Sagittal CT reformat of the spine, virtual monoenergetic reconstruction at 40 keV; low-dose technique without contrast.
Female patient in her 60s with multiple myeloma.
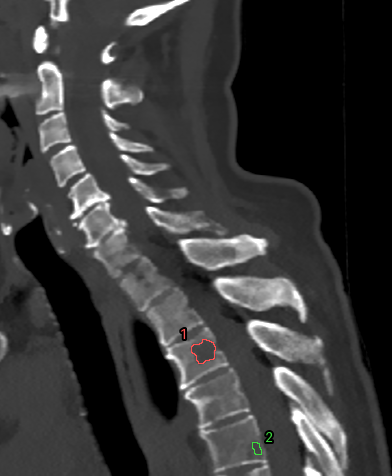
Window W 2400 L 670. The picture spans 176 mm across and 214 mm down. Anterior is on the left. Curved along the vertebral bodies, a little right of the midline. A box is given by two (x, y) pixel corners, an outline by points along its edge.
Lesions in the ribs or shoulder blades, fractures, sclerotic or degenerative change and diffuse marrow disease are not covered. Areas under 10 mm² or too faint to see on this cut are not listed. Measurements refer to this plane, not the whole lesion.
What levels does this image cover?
Vertebrae in view: C1 to T6.
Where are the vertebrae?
C1: (34, 27)-(117, 63)
C2: (36, 62)-(141, 113)
C3: (38, 111)-(123, 151)
C4: (51, 132)-(152, 187)
C5: (68, 155)-(167, 218)
C6: (76, 178)-(187, 247)
C7: (94, 206)-(223, 276)
T1: (120, 235)-(265, 310)
T2: (149, 278)-(306, 345)
T3: (166, 320)-(330, 388)
T4: (186, 366)-(347, 466)
T5: (201, 407)-(343, 475)
T6: (246, 460)-(321, 475)
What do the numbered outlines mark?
1. Osteolytic lesion, 11 x 9 mm, outline (203, 340) (212, 343) (214, 347) (213, 357) (199, 362) (197, 355) (192, 351) (192, 347) (201, 344).
2. Osteolytic lesion, 6 x 3 mm, at (253, 443)-(260, 453).